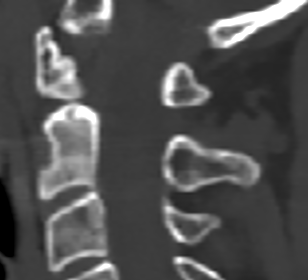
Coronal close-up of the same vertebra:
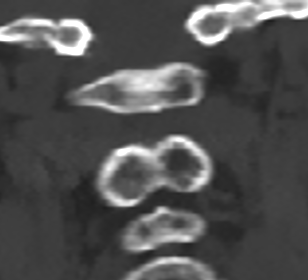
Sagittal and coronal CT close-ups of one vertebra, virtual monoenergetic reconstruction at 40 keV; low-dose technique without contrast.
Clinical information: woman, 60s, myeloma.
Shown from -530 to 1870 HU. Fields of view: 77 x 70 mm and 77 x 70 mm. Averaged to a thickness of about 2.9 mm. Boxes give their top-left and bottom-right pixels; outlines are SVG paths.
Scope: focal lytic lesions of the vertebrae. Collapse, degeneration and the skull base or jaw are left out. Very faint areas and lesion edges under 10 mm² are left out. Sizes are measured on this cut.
The pictures show the cervical spine.
Centered on C2. Neighbors in view: C1, C3 and C4.
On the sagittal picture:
- 5 x 3 mm focal lytic lesion, at x1=174 y1=151 x2=186 y2=169.
- 5 x 3 mm focal lytic lesion, at x1=76 y1=209 x2=87 y2=227.
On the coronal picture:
6 x 5 mm focal lytic lesion, at x1=169 y1=151 x2=188 y2=169.
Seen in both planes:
The lesion at x1=174 y1=151 x2=186 y2=169 (sagittal) is the one at x1=169 y1=151 x2=188 y2=169 (coronal): 3 mm front to back, 5 mm side to side, 5 mm tall.